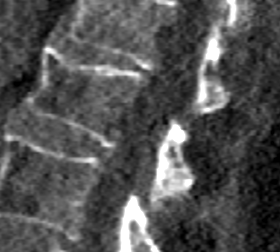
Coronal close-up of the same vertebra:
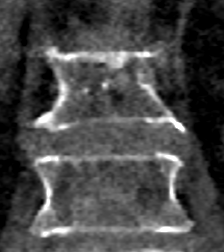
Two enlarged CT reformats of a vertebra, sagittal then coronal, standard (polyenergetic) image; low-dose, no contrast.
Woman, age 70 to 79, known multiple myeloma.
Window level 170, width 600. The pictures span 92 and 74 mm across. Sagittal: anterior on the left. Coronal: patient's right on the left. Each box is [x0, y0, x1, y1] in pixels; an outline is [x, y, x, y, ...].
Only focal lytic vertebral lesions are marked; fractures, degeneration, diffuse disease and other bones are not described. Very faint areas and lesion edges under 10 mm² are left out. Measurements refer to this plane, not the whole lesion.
Thoracic and lumbar spine.
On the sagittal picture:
16 by 10 mm lytic lesion, outline [49, 58, 57, 60, 62, 70, 67, 72, 68, 75, 64, 78, 67, 86, 83, 87, 80, 94, 50, 94, 50, 87, 54, 84, 48, 69]. Lytic lesion, 8 by 3 mm, at [10, 157, 27, 174].
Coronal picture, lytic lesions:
16 by 12 mm lytic lesion, in 2 parts (size of the first), outline [80, 61, 103, 63, 107, 71, 115, 74, 114, 77, 106, 77, 100, 83, 101, 90, 96, 93, 100, 95, 99, 98, 95, 98, 87, 86, 79, 89, 70, 87, 77, 83, 75, 78, 79, 75] and [106, 88, 122, 98].